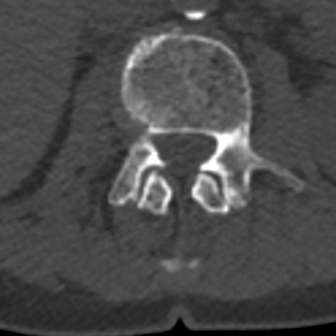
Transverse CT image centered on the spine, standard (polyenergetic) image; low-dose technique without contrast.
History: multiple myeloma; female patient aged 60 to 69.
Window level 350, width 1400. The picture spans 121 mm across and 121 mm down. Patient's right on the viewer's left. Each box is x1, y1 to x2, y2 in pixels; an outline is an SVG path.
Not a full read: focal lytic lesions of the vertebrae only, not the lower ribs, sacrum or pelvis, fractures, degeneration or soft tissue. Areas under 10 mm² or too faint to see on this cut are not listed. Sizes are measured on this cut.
Region: lumbar spine.
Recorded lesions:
[{"label": "lytic lesion", "size": "0.8 x 0.6 cm", "location": "x1=206 y1=85 x2=221 y2=107"},
{"label": "lytic lesion", "size": "0.8 x 0.6 cm", "location": "x1=211 y1=52 x2=228 y2=72"}]